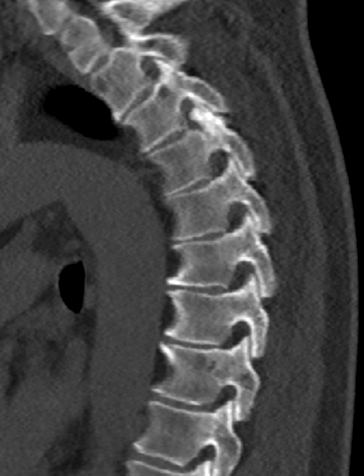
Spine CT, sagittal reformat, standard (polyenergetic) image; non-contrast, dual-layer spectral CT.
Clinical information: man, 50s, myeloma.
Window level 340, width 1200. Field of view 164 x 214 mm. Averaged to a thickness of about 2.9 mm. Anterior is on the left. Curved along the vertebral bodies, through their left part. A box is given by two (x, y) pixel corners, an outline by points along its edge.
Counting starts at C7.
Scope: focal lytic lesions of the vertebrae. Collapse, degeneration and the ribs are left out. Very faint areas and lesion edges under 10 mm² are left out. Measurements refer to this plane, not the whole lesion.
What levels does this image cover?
The image shows C7 to T10.
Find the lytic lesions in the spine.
- 7 by 4 mm focal osteolytic lesion, at (97, 78)-(106, 91).
- 5 by 4 mm focal osteolytic lesion, at (158, 87)-(168, 97).
- 6 by 4 mm focal osteolytic lesion, at (193, 354)-(205, 362).